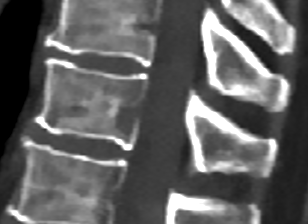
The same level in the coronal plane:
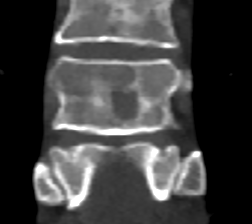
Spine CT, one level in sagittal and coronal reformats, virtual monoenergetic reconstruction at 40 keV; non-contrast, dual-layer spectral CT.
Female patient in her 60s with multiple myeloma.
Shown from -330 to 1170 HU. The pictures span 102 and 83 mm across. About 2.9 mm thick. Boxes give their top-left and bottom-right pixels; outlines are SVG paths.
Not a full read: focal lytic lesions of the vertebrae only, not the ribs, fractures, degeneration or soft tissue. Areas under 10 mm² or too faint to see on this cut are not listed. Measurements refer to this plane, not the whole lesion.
Thoracic spine.
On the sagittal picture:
Partly shown osteolytic lesion, at x1=145 y1=0 x2=156 y2=16. Osteolytic lesion, 0.7 x 0.4 cm, at x1=47 y1=105 x2=58 y2=125. Osteolytic lesion, 1.1 x 0.7 cm, at x1=115 y1=105 x2=138 y2=134.
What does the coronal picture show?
1.1 x 0.8 cm osteolytic lesion, at x1=112 y1=89 x2=137 y2=119.
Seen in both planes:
The lesion at x1=115 y1=105 x2=138 y2=134 (sagittal) is the one at x1=112 y1=89 x2=137 y2=119 (coronal): 8 mm front to back, 8 mm side to side, 10 mm tall.